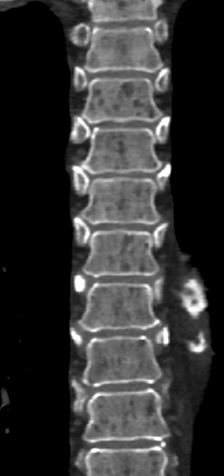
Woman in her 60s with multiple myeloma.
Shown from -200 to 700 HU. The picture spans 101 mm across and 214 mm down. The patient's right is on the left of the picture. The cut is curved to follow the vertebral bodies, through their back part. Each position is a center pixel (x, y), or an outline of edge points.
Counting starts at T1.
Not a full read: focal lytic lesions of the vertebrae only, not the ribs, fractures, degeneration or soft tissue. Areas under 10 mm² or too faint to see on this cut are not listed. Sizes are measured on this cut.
Spine CT, coronal reformat, conventional reconstruction; low-dose technique without contrast.
The image shows T1 to T10.
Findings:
Osteolytic lesion, 6 x 6 mm, at center (126, 88). 8 x 3 mm osteolytic lesion, at center (101, 365). 7 x 3 mm osteolytic lesion, at center (150, 407).
Summary: three osteolytic lesions.